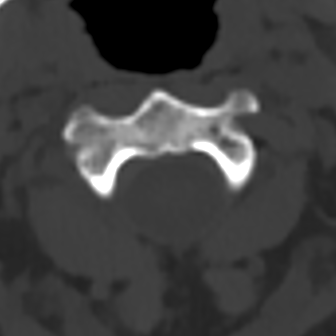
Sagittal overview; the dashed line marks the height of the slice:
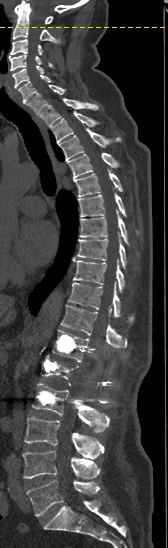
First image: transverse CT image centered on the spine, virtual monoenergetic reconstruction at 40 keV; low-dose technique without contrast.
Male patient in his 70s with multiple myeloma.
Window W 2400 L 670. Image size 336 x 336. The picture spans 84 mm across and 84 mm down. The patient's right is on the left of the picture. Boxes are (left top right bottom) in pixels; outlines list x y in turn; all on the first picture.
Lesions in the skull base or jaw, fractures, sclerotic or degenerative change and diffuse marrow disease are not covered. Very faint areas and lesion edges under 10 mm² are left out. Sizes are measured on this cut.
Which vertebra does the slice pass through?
The slice passes through C2.
The vertebra's cross-section is at (65 89 259 193).
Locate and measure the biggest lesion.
No lytic lesion is recorded on this cut.